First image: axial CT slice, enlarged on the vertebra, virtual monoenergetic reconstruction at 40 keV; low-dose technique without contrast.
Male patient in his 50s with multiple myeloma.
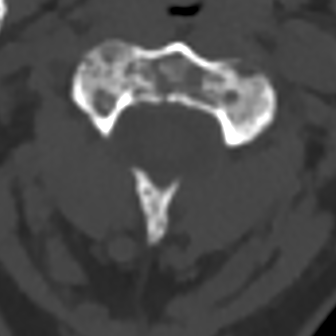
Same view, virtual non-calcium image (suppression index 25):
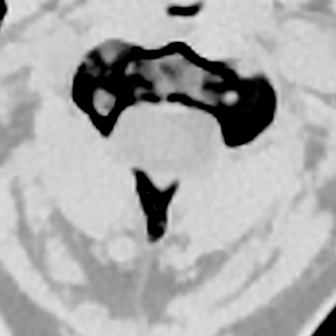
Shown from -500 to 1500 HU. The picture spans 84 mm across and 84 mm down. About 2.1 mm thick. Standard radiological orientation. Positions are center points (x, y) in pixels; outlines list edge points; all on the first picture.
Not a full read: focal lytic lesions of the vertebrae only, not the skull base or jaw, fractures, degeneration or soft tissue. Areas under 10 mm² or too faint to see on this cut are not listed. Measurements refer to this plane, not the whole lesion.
This is C2.
Spine lesions on this image:
17 mm focal osteolytic lesion, at center (176, 77).
Summary: one focal osteolytic lesion.